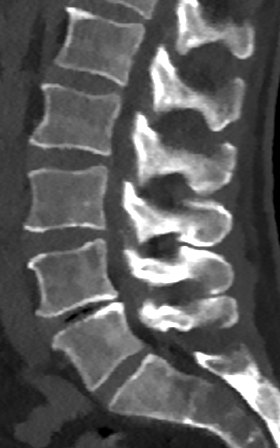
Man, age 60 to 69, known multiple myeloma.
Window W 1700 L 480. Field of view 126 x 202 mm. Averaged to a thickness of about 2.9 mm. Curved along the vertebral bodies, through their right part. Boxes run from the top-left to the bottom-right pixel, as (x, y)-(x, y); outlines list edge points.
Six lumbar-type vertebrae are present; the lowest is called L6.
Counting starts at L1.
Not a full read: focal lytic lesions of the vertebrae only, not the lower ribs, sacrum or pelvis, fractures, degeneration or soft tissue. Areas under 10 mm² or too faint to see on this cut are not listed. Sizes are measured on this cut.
Sagittal reconstruction of a spine CT, monoenergetic 40 keV image; non-contrast, dual-layer spectral CT.
The image shows L1 to L6.
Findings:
No lytic lesion was outlined on this cut.